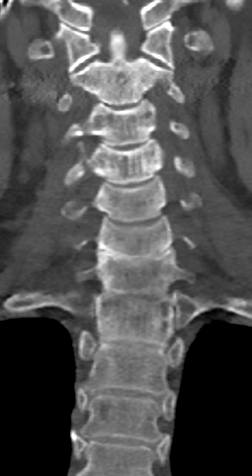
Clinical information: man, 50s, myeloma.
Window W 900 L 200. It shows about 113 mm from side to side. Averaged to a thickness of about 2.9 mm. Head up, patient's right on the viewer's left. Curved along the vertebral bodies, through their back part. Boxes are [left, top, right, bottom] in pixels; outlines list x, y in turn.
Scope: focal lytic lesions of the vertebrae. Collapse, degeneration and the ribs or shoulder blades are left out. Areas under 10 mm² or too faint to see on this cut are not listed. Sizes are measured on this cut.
Coronal reconstruction of a spine CT, monoenergetic 80 keV image; low-dose, no contrast.
The image shows C1 to T4.
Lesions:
- 0.7 x 0.3 cm osteolytic lesion, at [161, 302, 168, 316].
- 0.4 x 0.3 cm osteolytic lesion, at [100, 406, 108, 412].